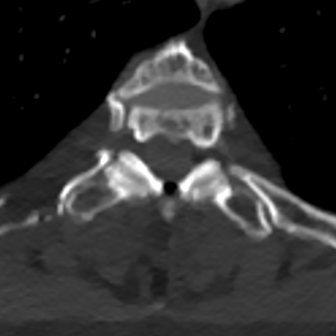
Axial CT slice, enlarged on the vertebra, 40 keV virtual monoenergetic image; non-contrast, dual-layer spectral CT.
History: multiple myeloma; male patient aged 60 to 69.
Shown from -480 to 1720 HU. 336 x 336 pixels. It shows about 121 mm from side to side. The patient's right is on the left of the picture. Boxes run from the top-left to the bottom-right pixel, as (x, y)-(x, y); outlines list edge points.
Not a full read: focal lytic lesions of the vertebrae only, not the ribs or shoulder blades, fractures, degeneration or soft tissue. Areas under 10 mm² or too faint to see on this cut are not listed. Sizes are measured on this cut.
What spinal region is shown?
Thoracic spine.
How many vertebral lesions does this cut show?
Two osteolytic lesions.
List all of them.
6 mm osteolytic lesion, at (169, 55)-(184, 70).
7 mm osteolytic lesion, at (158, 118)-(176, 128).